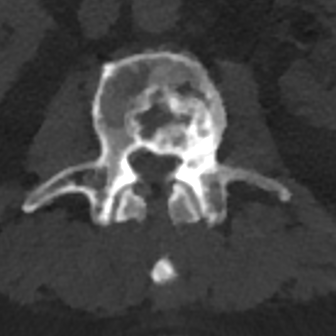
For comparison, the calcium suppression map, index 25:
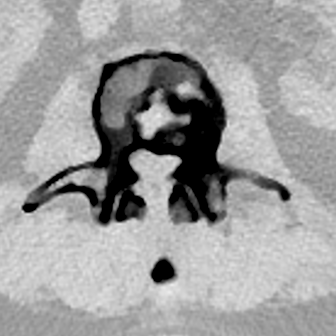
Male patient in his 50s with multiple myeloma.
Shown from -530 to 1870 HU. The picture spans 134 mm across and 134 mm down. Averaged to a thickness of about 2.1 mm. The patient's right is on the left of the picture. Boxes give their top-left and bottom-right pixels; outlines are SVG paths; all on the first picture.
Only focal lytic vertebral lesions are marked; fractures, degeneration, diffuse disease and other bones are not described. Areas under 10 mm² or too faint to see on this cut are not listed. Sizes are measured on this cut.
First image: axial CT slice, enlarged on the vertebra, monoenergetic 40 keV image; non-contrast, dual-layer spectral CT.
Region: lumbar spine.
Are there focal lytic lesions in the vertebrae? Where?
14 x 10 mm focal lytic lesion, seen as 2 separate areas, of which the first was measured, outline M156 105L160 107L162 115L168 116L147 138L141 134L144 126L137 119V115L150 110Z and x1=178 y1=83 x2=204 y2=99.
Summary: one focal lytic lesion.